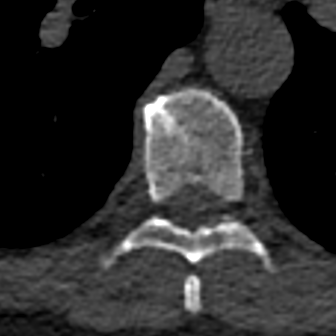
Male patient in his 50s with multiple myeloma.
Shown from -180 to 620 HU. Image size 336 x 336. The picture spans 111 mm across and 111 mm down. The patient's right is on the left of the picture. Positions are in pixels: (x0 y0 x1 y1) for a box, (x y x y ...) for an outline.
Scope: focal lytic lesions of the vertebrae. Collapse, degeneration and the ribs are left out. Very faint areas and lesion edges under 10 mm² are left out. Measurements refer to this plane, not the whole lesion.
Transverse CT image centered on the spine, conventional reconstruction; low-dose, no contrast.
Thoracic spine.
Spine lesions on this image:
No lytic lesion is recorded on this cut.